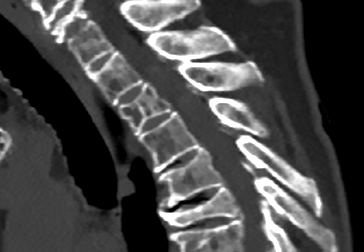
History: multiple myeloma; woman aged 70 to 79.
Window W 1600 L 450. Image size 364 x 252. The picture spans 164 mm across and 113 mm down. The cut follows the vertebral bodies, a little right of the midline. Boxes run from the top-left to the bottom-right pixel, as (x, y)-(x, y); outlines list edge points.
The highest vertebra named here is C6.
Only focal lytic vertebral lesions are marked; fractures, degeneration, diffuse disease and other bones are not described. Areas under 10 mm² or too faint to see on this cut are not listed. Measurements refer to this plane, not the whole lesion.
Spine CT, sagittal reformat, virtual monoenergetic reconstruction at 40 keV; low-dose technique without contrast.
The image shows C6 to T7.
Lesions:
- Lytic lesion, partly visible, at (40, 0)-(56, 13).
- Lytic lesion, 7 x 3 mm, at (78, 47)-(87, 60).
- Lytic lesion, 7 x 5 mm, at (110, 78)-(121, 90).
- Lytic lesion, 10 x 6 mm, at (123, 107)-(141, 125).
- Lytic lesion, 15 x 11 mm, outline (164, 129) (167, 130) (169, 137) (174, 142) (174, 149) (171, 152) (164, 150) (163, 154) (165, 159) (160, 162) (157, 151) (150, 143) (147, 143) (144, 138) (148, 137) (152, 139) (153, 134) (158, 135).
- Lytic lesion, 6 x 5 mm, at (182, 172)-(193, 184).
- Lytic lesion, 5 x 3 mm, seen as 2 separate areas, of which the first was measured, (210, 238)-(217, 249) and (188, 241)-(195, 248).